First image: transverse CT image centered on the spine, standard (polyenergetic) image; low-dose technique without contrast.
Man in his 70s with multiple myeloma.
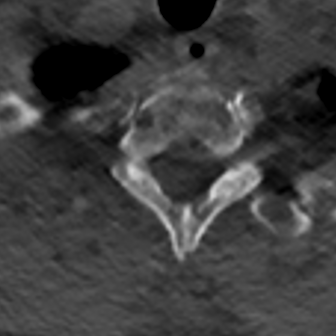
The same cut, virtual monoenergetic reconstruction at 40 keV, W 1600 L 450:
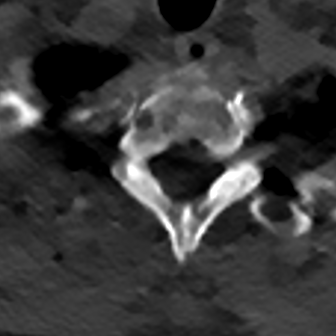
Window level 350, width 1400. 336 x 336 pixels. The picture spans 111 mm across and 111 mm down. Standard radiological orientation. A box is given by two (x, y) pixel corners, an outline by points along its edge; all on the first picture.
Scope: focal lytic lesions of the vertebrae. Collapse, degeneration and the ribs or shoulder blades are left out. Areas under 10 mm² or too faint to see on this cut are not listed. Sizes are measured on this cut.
Region: thoracic spine.
Recorded lesions:
Osteolytic lesion, 7 x 6 mm, at (136, 109)-(153, 129).
Osteolytic lesion, 14 x 8 mm, seen as 2 separate areas, of which the first was measured, (192, 101)-(230, 129) and (164, 101)-(189, 123).